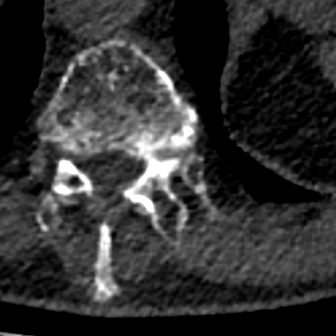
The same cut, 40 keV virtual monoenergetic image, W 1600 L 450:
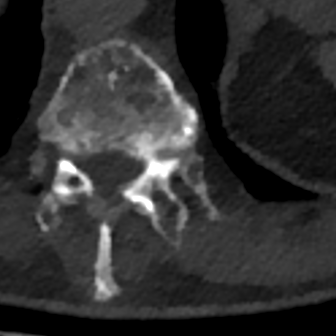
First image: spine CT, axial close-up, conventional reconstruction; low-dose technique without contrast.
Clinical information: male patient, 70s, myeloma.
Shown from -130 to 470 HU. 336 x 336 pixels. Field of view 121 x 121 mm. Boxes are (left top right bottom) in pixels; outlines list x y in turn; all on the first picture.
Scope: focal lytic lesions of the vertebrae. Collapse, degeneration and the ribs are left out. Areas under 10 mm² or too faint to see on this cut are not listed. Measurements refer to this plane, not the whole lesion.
Thoracic spine.
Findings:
[{"label": "focal lytic lesion", "size": "8 mm", "location": "(71 66 86 82)"},
{"label": "focal lytic lesion", "size": "22 mm", "location": "in 2 parts (size of the first), outline (104 50 107 50 111 62 120 66 126 73 142 63 146 64 154 73 154 82 152 84 137 82 127 84 125 83 126 77 120 75 115 69 107 72 106 67 100 62) and (125 93 155 111)"}]